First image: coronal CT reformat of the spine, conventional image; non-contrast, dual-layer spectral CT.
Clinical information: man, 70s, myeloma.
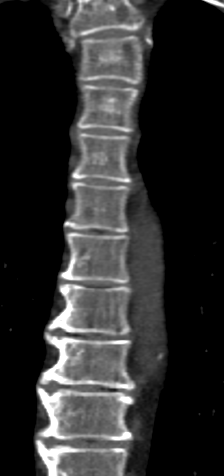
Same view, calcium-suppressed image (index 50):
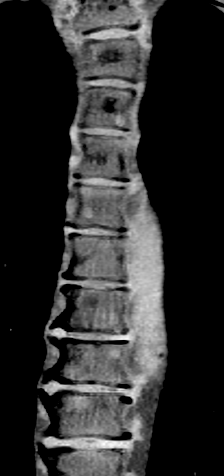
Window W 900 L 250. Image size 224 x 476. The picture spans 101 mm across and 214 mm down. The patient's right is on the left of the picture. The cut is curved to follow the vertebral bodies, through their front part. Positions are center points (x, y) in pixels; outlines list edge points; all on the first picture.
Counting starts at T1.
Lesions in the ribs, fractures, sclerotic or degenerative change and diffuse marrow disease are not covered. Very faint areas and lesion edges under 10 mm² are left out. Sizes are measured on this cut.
Vertebrae in view: T1 to T10.
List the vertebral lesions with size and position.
8 x 6 mm lytic lesion, at center (122, 12). 5 x 2 mm lytic lesion, at center (88, 212).
In all, two lytic lesions on this image. The largest measures 8 x 6 mm.